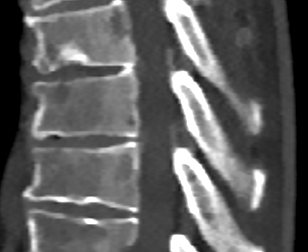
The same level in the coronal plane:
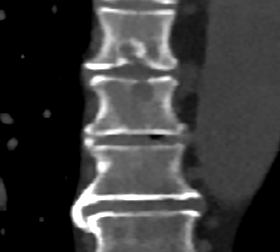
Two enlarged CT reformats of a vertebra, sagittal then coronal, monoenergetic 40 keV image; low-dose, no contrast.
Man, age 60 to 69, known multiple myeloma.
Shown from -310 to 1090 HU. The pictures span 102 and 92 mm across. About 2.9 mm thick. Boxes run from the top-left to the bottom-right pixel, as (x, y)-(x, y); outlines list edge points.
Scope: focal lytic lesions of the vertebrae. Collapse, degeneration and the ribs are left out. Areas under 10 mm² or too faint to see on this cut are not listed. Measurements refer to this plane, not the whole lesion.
The pictures show the thoracic spine.
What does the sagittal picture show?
- Lytic lesion, 8 x 4 mm, at (112, 11)-(123, 35).
- Lytic lesion, 7 x 5 mm, at (53, 82)-(68, 101).
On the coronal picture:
Lytic lesion, 9 x 4 mm, seen as 2 separate areas, of which the first was measured, (120, 44)-(143, 61) and (148, 46)-(158, 57).
Lytic lesion, 7 x 6 mm, at (131, 80)-(151, 99).
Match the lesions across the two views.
Sagittal (53, 82)-(68, 101) matches coronal (131, 80)-(151, 99); AP 5 mm, transverse 7 mm, craniocaudal 6 mm.